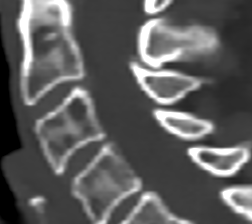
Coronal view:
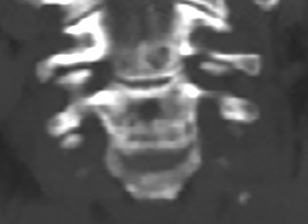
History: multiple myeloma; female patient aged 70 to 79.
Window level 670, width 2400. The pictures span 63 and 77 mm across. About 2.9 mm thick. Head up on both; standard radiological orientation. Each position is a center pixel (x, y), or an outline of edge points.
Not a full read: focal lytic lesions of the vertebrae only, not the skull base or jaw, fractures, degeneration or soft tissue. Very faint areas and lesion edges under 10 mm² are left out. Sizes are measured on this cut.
Two enlarged CT reformats of a vertebra, sagittal then coronal, 40 keV virtual monoenergetic image; unenhanced low-dose dual-energy scan.
The pictures show the cervical spine.
The pictures are centered on C3. Also in view: C1, C2, C4, C5 and C6.
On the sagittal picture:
Focal osteolytic lesion, 8 mm, at center (41, 40). 9 mm focal osteolytic lesion, outline (75, 99) (86, 107) (86, 119) (90, 124) (87, 133) (68, 113) (68, 106).
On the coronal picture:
Focal osteolytic lesion, 9 mm, at center (144, 110).
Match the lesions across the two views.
Sagittal center (78, 116) matches coronal center (144, 110); AP 6 mm, transverse 9 mm, craniocaudal 9 mm.